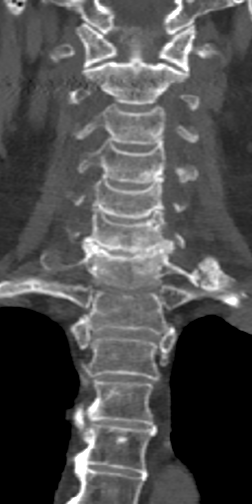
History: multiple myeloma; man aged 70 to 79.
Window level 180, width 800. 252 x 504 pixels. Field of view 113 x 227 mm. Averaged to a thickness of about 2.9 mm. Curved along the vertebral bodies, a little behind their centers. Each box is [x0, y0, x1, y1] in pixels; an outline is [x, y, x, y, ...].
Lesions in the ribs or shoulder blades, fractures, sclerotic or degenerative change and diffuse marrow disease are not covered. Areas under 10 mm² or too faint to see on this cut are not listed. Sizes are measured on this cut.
Spine CT, coronal reformat, 120 keV virtual monoenergetic image; non-contrast, dual-layer spectral CT.
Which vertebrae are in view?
The image shows C1 to T5.
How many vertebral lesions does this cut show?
Six osteolytic lesions.
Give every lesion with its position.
- 6 x 4 mm osteolytic lesion, at [102, 149, 114, 158].
- 4 x 3 mm osteolytic lesion, at [99, 184, 107, 193].
- 7 x 6 mm osteolytic lesion, at [143, 298, 156, 311].
- 7 x 3 mm osteolytic lesion, at [147, 321, 160, 329].
- 12 x 5 mm osteolytic lesion, at [129, 437, 139, 462].
- 6 x 4 mm osteolytic lesion, at [90, 489, 100, 500].